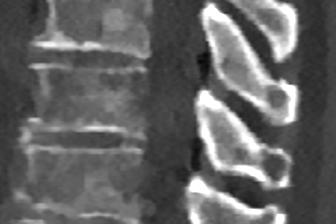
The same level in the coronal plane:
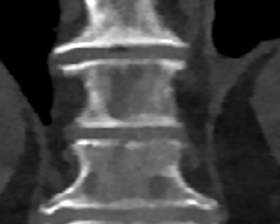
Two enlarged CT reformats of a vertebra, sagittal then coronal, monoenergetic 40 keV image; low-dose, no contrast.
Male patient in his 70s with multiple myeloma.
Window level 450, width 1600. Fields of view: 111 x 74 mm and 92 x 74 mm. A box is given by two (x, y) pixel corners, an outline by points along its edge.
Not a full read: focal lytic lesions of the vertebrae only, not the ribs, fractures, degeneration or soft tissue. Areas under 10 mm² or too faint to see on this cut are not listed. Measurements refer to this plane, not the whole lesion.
Region: thoracic spine.
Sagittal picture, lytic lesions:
9 x 5 mm lytic lesion, outline (55, 69) (63, 72) (61, 84) (65, 89) (61, 95) (54, 91) (49, 81) (49, 72). 7 x 5 mm lytic lesion, at (103, 74)-(122, 89). 8 x 5 mm lytic lesion, at (132, 72)-(146, 94). 7 x 6 mm lytic lesion, at (265, 156)-(282, 177).
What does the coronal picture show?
14 x 8 mm lytic lesion, outline (130, 64) (138, 66) (142, 70) (142, 75) (132, 81) (130, 90) (121, 101) (117, 101) (114, 99) (114, 83) (111, 74) (116, 70) (124, 74). 8 x 7 mm lytic lesion, outline (156, 175) (165, 177) (169, 182) (166, 194) (161, 198) (149, 196) (149, 179).
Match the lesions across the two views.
Sagittal (49, 69)-(65, 95) matches coronal (111, 64)-(142, 101); AP 5 mm, transverse 10 mm, craniocaudal 12 mm.